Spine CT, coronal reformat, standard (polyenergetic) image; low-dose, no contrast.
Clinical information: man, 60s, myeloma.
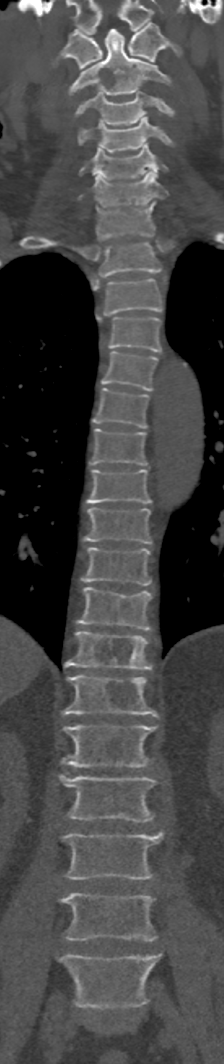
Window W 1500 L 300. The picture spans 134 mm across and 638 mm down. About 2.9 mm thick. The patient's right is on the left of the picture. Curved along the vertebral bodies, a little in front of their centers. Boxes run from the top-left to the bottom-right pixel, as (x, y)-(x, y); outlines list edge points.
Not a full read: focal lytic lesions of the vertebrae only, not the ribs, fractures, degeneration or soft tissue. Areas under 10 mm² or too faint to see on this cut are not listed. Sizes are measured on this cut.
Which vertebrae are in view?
The image shows C1 to L5.
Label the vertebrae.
C1: (53, 22)-(182, 68); C2: (70, 28)-(169, 94); C3: (76, 92)-(173, 124); C4: (77, 117)-(171, 152); C5: (79, 145)-(168, 179); C6: (78, 171)-(168, 206); C7: (95, 202)-(155, 239); T1: (99, 242)-(161, 277); T2: (103, 279)-(163, 315); T3: (108, 317)-(161, 351); T4: (101, 351)-(158, 390); T5: (94, 388)-(149, 428); T6: (90, 429)-(146, 465); T7: (87, 470)-(151, 503); T8: (84, 507)-(151, 543); T9: (81, 547)-(151, 585); T10: (76, 587)-(151, 630); T11: (64, 631)-(152, 669); T12: (62, 675)-(158, 717); L1: (61, 725)-(155, 767); L2: (59, 775)-(155, 821); L3: (61, 833)-(163, 879); L4: (60, 893)-(157, 940); L5: (59, 954)-(161, 1007)
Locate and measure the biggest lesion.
Osteolytic lesion, 2.4 x 1.6 cm, at (95, 638)-(132, 664).
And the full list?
Osteolytic lesion, 1.3 x 0.9 cm, at (99, 68)-(115, 88).
Osteolytic lesion, 0.6 x 0.3 cm, at (110, 248)-(115, 255).
Osteolytic lesion, 1.4 x 0.9 cm, at (125, 440)-(140, 458).
Osteolytic lesion, 0.6 x 0.4 cm, at (120, 600)-(128, 607).
Osteolytic lesion, 2.4 x 1.6 cm, at (95, 638)-(132, 664).
Osteolytic lesion, 2.1 x 1.6 cm, at (105, 679)-(136, 709).
Osteolytic lesion, 1.3 x 0.9 cm, at (106, 738)-(121, 758).